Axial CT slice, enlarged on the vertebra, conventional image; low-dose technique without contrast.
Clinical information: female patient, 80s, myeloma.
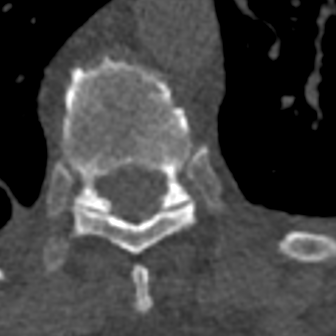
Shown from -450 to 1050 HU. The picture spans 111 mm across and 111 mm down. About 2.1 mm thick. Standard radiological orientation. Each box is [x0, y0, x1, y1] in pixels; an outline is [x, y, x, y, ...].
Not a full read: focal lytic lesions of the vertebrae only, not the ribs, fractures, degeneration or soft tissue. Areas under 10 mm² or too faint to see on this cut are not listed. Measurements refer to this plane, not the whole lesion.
Thoracic spine.
Findings:
No lytic lesion is recorded on this cut.